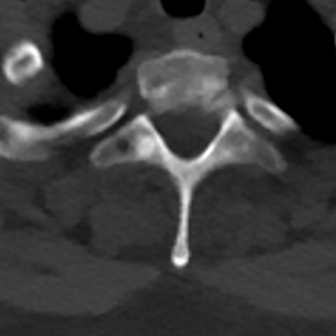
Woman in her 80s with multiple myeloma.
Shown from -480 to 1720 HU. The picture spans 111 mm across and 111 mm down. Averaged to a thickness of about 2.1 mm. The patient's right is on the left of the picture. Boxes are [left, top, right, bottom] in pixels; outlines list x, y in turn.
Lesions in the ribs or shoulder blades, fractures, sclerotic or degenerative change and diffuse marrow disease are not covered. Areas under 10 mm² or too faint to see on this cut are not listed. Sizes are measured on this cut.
Axial CT of the spine, zoomed in, 40 keV virtual monoenergetic image; unenhanced low-dose dual-energy scan.
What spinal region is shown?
The slice lies in the thoracic spine.
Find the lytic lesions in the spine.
- 0.5 x 0.3 cm focal lytic lesion, at [151, 76, 164, 86].